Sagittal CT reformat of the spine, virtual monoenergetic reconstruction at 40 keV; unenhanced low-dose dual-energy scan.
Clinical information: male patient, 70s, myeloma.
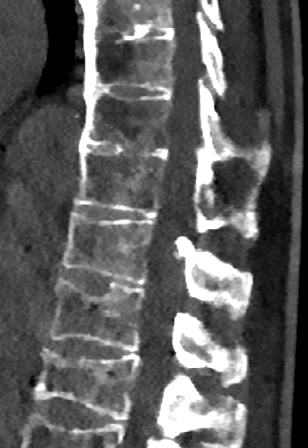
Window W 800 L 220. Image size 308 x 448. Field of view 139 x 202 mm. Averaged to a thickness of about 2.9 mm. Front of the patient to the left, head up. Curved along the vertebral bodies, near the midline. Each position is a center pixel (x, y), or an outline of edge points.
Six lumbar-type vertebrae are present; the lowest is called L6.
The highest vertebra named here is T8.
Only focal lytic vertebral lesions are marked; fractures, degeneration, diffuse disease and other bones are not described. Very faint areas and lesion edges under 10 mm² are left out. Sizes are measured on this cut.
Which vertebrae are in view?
Levels shown: T8 to L3.
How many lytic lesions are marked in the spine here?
Six osteolytic lesions.
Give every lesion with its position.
- Partly shown osteolytic lesion, at center (112, 12).
- 24 x 18 mm osteolytic lesion, in 2 parts (size of the first), outline (101, 97) (123, 101) (128, 105) (128, 110) (132, 113) (138, 109) (144, 109) (147, 112) (145, 115) (132, 114) (124, 117) (130, 128) (136, 128) (139, 131) (133, 139) (119, 129) (102, 135) (98, 133) (97, 123) (101, 117) (95, 115) (95, 109) and center (115, 62).
- 11 x 7 mm osteolytic lesion, at center (123, 167).
- 13 x 11 mm osteolytic lesion, at center (141, 199).
- 13 x 9 mm osteolytic lesion, at center (87, 243).
- 5 x 3 mm osteolytic lesion, at center (66, 308).